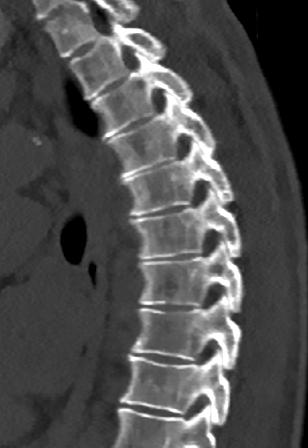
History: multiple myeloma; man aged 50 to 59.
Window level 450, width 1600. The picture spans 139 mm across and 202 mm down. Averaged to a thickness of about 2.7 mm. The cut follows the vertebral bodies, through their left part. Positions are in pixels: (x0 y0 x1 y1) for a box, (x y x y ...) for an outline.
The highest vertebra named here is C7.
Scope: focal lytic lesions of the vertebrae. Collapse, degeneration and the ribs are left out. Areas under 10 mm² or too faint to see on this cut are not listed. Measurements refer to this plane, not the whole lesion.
Sagittal reconstruction of a spine CT, monoenergetic 40 keV image; low-dose technique without contrast.
Vertebrae in view: C7 to T10.
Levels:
C7: (33 0 66 18)
T1: (45 0 138 56)
T2: (70 21 164 98)
T3: (92 55 192 136)
T4: (109 94 215 177)
T5: (124 141 233 214)
T6: (131 190 241 257)
T7: (140 242 241 310)
T8: (133 297 241 368)
T9: (120 353 229 424)
T10: (112 407 215 447)
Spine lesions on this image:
[{"label": "osteolytic lesion", "size": "12 mm", "location": "(65 5 87 22)"},
{"label": "osteolytic lesion", "size": "10 mm", "location": "(82 63 94 83)"},
{"label": "osteolytic lesion", "size": "7 mm", "location": "(133 141 144 154)"},
{"label": "osteolytic lesion", "size": "12 mm", "location": "(153 275 176 297)"},
{"label": "osteolytic lesion", "size": "12 mm", "location": "(150 319 174 333)"}]